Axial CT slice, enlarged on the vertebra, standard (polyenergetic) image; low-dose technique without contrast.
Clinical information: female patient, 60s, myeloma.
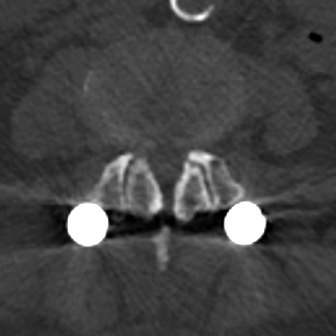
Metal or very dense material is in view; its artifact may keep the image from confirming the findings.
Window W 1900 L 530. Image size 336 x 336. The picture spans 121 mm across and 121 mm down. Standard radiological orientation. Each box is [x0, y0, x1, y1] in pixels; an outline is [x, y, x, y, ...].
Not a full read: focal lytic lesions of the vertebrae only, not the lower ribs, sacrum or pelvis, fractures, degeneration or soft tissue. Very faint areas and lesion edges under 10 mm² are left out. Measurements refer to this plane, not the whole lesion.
The slice lies in the lumbar spine.
Recorded lesions:
No lytic lesion was outlined on this cut.